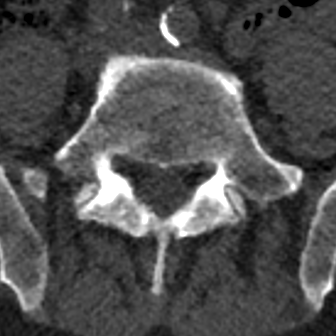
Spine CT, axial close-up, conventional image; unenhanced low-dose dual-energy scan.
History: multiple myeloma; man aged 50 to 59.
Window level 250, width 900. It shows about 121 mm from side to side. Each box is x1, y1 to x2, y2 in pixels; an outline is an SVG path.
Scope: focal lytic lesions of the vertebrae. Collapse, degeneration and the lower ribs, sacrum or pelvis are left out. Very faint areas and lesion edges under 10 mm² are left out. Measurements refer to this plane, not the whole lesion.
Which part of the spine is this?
Region: lumbar spine.
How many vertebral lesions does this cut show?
One lytic lesion.
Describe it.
Lytic lesion, 6 by 5 mm, at x1=140 y1=77 x2=154 y2=91.